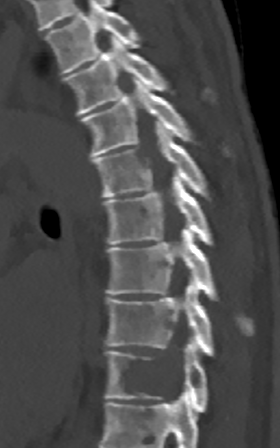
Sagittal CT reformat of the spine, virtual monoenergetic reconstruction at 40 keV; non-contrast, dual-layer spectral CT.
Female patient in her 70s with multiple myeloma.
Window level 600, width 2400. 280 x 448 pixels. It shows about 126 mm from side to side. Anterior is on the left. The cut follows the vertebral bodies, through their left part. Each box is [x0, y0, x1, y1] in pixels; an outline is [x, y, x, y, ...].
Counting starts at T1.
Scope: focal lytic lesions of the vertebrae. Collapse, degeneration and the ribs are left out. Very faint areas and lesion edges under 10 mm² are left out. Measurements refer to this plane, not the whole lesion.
The image shows T1 to T10.
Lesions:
[{"label": "lytic lesion", "size": "0.6 x 0.4 cm", "location": "[136, 151, 145, 163]"},
{"label": "lytic lesion", "size": "3.1 x 1.8 cm", "location": "outline [164, 355, 182, 356, 181, 380, 163, 381, 156, 388, 157, 393, 154, 395, 145, 392, 135, 395, 123, 390, 120, 378, 129, 361, 150, 360]"},
{"label": "lytic lesion", "size": "0.5 x 0.4 cm", "location": "[142, 409, 152, 418]"},
{"label": "lytic lesion", "size": "0.7 x 0.5 cm", "location": "[142, 433, 154, 443]"}]